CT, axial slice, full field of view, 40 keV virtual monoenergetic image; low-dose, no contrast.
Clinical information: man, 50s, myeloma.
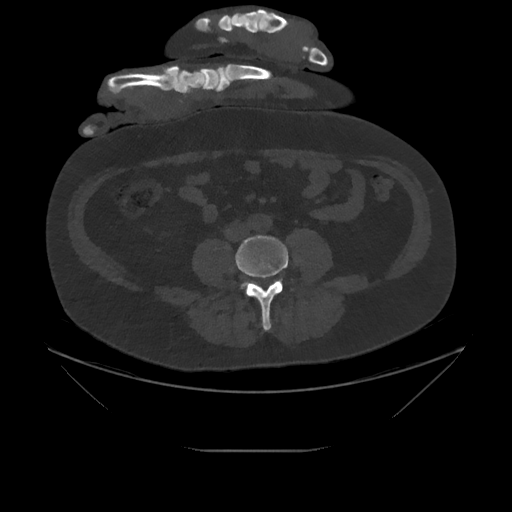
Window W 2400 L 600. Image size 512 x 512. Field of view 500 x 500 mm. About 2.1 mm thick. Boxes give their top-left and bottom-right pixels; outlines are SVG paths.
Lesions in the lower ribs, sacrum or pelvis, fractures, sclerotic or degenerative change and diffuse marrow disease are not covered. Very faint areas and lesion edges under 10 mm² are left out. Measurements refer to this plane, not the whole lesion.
Region: lumbar spine.
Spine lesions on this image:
No focal lytic lesion is marked on this image.